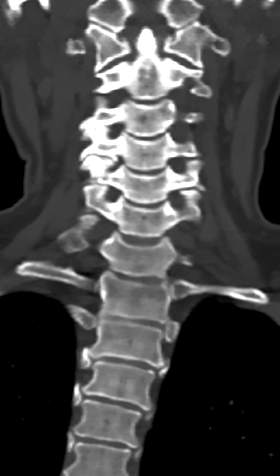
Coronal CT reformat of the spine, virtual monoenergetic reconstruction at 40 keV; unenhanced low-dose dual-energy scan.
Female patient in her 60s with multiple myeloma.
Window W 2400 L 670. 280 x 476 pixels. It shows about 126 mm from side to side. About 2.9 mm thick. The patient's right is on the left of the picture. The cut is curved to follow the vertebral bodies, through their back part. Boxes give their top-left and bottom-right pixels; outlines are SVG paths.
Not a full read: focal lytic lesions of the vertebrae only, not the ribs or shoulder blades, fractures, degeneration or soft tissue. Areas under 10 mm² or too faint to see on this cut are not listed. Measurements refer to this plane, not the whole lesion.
Vertebrae in view: C1 to T5.
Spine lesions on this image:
No focal lytic lesion is marked on this image.